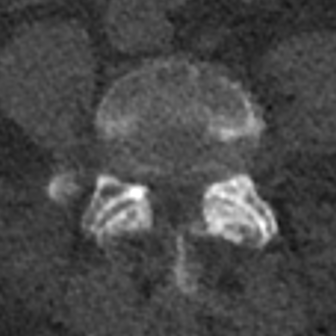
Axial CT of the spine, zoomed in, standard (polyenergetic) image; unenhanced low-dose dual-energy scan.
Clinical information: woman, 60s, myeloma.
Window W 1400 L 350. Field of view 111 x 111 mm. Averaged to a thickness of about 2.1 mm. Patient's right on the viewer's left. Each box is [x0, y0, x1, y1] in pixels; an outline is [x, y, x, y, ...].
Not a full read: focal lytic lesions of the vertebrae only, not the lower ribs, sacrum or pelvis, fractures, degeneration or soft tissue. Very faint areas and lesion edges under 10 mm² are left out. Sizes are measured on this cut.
Region: lumbar spine.
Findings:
- 10 x 5 mm focal osteolytic lesion, at [156, 66, 187, 81].